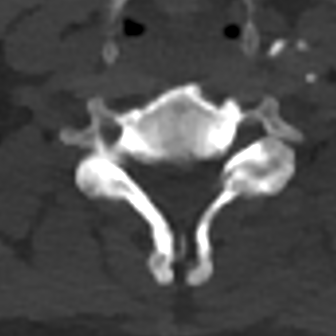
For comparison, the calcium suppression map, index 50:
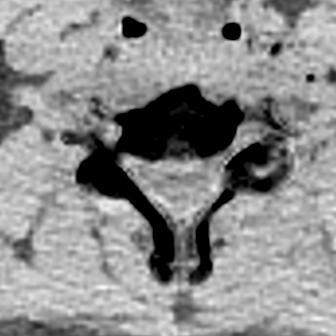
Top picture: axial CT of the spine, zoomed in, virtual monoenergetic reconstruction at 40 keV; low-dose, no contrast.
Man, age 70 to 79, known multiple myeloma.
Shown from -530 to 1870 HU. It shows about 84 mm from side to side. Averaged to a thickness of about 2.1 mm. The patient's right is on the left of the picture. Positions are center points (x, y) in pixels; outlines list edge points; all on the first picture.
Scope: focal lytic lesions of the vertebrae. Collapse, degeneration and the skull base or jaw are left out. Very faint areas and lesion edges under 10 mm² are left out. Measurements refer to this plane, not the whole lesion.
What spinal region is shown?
The slice lies in the cervical spine.
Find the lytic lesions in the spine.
No lytic lesion is recorded on this cut.